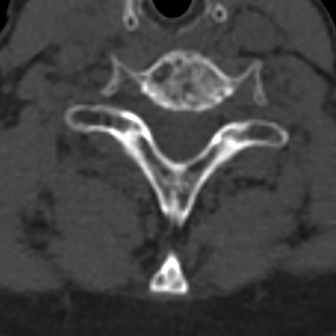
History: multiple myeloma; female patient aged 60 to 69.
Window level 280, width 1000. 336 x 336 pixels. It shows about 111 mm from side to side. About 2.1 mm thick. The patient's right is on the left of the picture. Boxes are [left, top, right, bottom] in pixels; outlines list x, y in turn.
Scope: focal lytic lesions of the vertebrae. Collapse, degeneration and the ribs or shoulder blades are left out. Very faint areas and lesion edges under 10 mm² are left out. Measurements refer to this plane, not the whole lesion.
Axial CT slice, enlarged on the vertebra, standard (polyenergetic) image; unenhanced low-dose dual-energy scan.
The slice lies in the cervical and thoracic spine.
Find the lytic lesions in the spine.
- Focal osteolytic lesion, 0.8 x 0.5 cm, at [153, 64, 171, 83].